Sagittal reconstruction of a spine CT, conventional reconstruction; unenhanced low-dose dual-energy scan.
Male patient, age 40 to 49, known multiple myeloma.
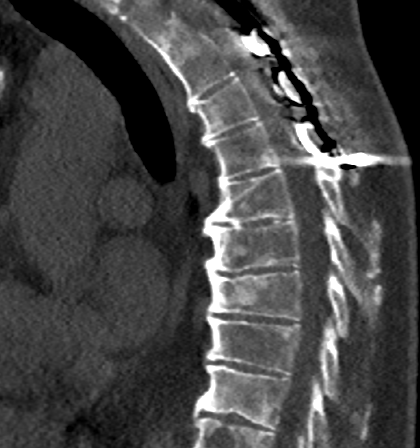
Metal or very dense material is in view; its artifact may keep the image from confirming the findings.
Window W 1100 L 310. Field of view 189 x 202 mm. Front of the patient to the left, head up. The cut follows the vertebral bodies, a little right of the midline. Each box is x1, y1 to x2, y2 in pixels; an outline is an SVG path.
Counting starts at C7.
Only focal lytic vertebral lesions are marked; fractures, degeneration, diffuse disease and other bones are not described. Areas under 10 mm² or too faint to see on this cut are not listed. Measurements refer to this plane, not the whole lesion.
Vertebrae in view: C7 to T11.
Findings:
| Label | Size on this cut | Position |
|---|---|---|
| osteolytic lesion | 12 x 8 mm | x1=231 y1=134 x2=255 y2=153 |
| osteolytic lesion | partly shown | x1=206 y1=428 x2=233 y2=447 |